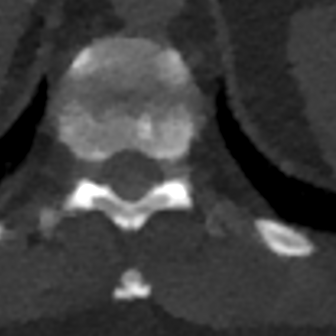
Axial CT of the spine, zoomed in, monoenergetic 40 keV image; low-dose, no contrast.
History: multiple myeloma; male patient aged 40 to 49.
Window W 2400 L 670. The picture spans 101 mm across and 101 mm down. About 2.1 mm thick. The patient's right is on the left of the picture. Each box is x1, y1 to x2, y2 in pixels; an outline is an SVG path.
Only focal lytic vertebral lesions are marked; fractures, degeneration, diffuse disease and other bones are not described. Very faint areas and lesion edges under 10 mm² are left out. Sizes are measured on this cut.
Region: thoracic spine.
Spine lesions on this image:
No lytic lesion is recorded on this cut.